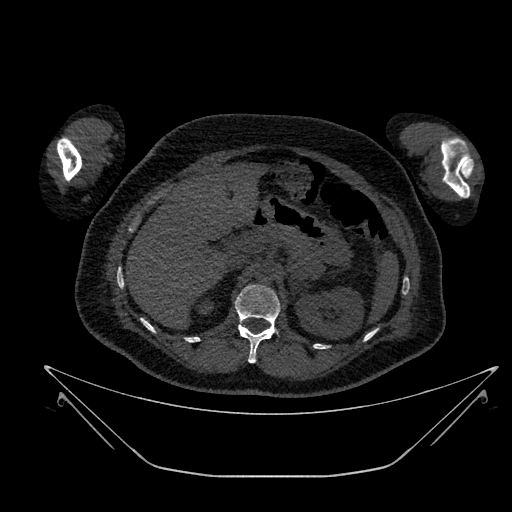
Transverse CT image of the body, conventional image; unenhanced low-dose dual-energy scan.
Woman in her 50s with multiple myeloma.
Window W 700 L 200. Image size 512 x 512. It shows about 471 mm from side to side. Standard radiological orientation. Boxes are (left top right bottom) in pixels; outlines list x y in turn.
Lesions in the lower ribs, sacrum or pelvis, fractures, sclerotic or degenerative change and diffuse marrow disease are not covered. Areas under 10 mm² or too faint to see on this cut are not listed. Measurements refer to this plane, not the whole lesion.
The slice lies in the lumbar spine.
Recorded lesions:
No lytic lesion is recorded on this cut.